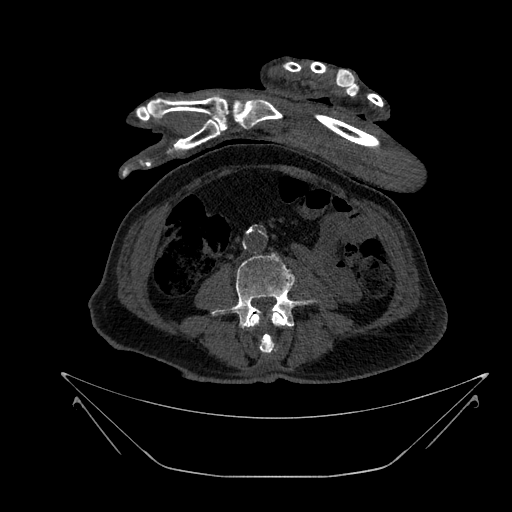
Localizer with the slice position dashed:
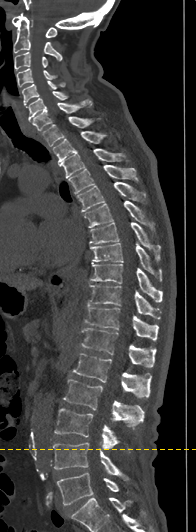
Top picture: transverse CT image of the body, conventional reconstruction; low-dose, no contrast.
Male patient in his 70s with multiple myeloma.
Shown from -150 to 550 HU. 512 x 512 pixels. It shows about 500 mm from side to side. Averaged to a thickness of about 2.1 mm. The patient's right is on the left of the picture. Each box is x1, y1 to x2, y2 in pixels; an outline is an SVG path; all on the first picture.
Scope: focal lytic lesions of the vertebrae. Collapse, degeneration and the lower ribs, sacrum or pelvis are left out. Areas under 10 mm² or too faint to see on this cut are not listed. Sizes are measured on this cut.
The slice cuts parts of L3 and L4.
The vertebra's cross-section is at x1=212 y1=253 x2=312 y2=327.
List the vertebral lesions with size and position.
No lytic lesion was outlined on this cut.